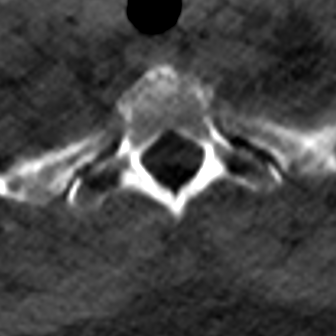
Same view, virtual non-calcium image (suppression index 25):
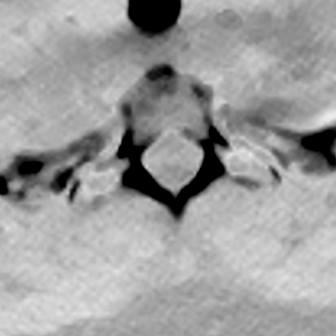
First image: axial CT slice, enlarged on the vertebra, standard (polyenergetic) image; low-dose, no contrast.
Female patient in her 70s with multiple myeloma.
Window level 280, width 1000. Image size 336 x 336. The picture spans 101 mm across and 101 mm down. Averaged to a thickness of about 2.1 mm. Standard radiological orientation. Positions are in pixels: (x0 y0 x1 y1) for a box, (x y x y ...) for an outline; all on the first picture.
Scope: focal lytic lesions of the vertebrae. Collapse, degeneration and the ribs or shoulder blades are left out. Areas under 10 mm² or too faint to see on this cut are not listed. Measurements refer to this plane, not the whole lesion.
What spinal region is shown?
The slice lies in the cervical and thoracic spine.
Levels in the slice: C7 and T1.
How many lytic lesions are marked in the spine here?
No lytic lesion is recorded on this cut.